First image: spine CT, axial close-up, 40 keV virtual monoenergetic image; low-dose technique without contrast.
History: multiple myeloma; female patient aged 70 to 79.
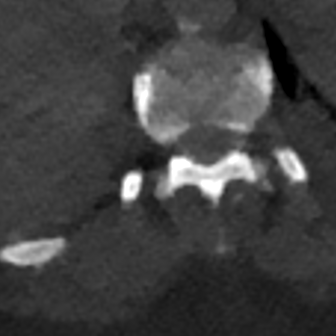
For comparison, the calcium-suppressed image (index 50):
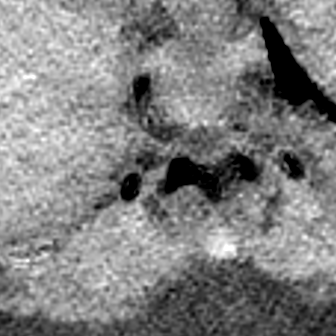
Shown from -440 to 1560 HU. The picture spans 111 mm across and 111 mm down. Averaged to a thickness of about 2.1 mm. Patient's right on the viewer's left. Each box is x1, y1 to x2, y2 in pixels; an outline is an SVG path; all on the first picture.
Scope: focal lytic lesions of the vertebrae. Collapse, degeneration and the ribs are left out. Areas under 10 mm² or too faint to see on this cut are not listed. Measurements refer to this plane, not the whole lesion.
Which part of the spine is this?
Thoracic spine.
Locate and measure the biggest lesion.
No lytic lesion was outlined on this cut.